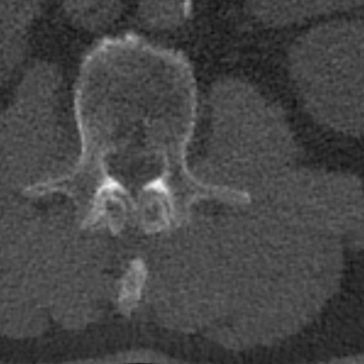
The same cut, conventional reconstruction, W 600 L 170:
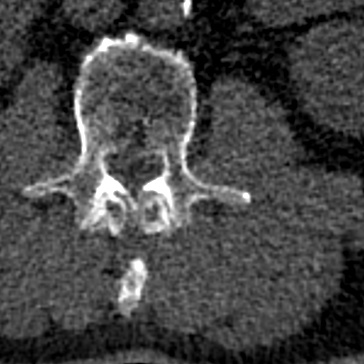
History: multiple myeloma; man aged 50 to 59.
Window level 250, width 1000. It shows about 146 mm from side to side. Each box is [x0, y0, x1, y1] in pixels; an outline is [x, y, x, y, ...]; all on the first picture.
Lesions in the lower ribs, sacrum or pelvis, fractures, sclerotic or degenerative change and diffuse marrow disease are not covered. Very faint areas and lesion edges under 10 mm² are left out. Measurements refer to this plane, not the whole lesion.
Top picture: axial CT of the spine, zoomed in, virtual monoenergetic reconstruction at 120 keV; low-dose, no contrast.
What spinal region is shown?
Region: lumbar spine.
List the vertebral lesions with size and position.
No focal lytic lesion is marked on this image.